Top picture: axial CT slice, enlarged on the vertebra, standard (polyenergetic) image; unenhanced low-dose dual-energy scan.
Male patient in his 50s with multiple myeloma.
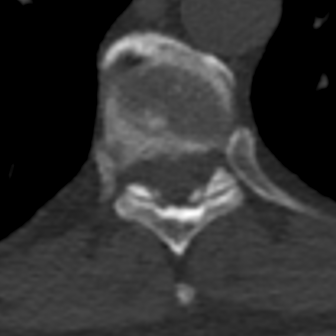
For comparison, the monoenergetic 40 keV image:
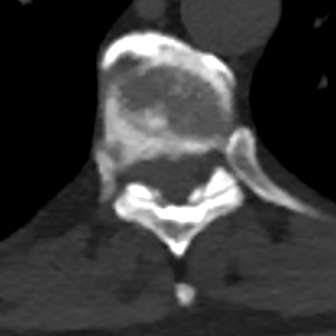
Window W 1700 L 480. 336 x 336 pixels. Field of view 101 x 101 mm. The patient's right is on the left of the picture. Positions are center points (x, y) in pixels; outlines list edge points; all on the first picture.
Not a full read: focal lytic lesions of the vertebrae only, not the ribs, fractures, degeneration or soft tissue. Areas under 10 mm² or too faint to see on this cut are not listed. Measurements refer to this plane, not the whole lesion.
The slice lies in the thoracic spine.
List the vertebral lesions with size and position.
No lytic lesion was outlined on this cut.